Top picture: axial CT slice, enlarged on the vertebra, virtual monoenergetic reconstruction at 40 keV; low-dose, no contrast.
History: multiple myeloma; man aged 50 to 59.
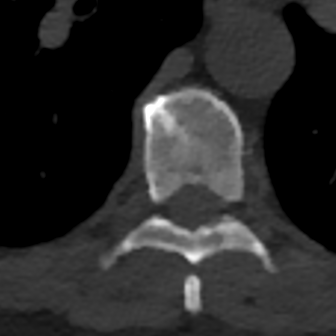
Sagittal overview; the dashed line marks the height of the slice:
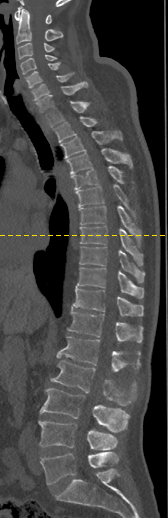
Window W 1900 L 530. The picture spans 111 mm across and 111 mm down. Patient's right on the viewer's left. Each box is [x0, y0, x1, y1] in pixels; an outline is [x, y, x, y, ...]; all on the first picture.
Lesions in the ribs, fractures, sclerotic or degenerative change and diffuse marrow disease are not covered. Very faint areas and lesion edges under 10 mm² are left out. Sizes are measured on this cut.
Levels in the slice: T7 and T8.
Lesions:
No lytic lesion was outlined on this cut.